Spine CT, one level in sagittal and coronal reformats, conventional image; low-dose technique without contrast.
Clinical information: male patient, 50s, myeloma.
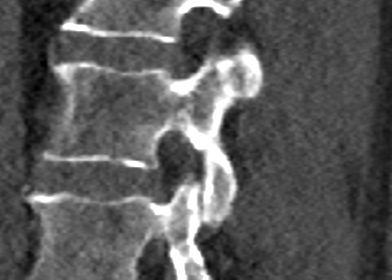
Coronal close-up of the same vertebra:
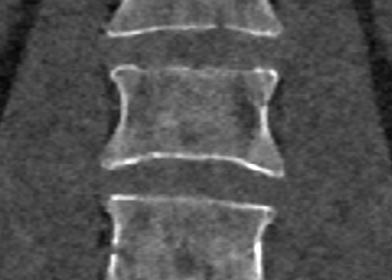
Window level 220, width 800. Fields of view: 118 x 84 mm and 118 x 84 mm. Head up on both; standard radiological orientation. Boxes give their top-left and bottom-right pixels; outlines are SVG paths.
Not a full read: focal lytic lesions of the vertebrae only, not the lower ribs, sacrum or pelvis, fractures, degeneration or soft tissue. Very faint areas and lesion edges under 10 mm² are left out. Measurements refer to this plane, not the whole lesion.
The pictures show the lumbar spine.
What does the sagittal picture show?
- Lytic lesion, partly visible, at x1=134 y1=0 x2=168 y2=18.
- Lytic lesion, 25 x 16 mm, outline M100 77L109 82L124 78L133 79L134 90L141 99V108L123 128L114 126L106 112L101 110L95 117V142L82 144L80 132L86 127L87 116L93 110L90 105L95 96L93 84Z.
- Lytic lesion, 6 x 4 mm, at x1=106 y1=207 x2=121 y2=226.
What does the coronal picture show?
- Lytic lesion, 16 x 8 mm, at x1=127 y1=76 x2=152 y2=125.
- Lytic lesion, 6 x 5 mm, at x1=179 y1=126 x2=199 y2=145.
- Lytic lesion, 12 x 7 mm, at x1=232 y1=99 x2=257 y2=139.
- Lytic lesion, 5 x 3 mm, at x1=134 y1=210 x2=149 y2=221.
- Lytic lesion, partly visible, outline M184 245L196 261L203 260L211 264L214 274L211 279H205V275L200 271L184 274L177 269L176 250Z.
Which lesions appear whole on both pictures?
Sagittal x1=80 y1=77 x2=141 y2=144 matches coronal x1=127 y1=76 x2=152 y2=125; AP 18 mm, transverse 8 mm, craniocaudal 20 mm.
The lesion at x1=106 y1=207 x2=121 y2=226 (sagittal) is the one at x1=134 y1=210 x2=149 y2=221 (coronal): 5 mm front to back, 5 mm side to side, 6 mm tall.